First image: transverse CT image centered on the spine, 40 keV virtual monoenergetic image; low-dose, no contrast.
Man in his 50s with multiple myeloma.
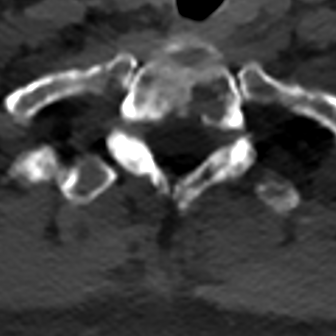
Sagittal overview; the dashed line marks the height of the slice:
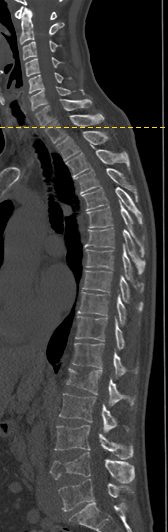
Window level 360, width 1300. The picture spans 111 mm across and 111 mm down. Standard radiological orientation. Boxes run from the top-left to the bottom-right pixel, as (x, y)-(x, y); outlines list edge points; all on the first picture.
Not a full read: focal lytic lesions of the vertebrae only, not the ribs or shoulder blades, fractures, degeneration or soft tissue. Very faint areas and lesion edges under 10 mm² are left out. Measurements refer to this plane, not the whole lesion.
Levels in the slice: T1 and T2.
The vertebra's cross-section is at (106, 60)-(253, 206).
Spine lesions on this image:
[{"label": "focal lytic lesion", "size": "16 by 12 mm", "location": "outline (221, 77) (228, 83) (227, 92) (220, 94) (222, 116) (218, 120) (212, 119) (205, 112) (202, 112) (199, 117) (192, 116) (188, 104) (193, 97) (193, 88) (214, 82)"},
{"label": "focal lytic lesion", "size": "8 by 3 mm", "location": "(193, 169)-(211, 186)"}]